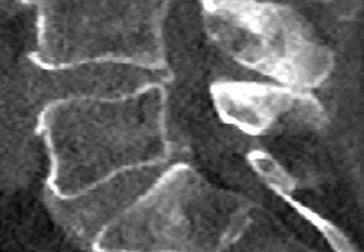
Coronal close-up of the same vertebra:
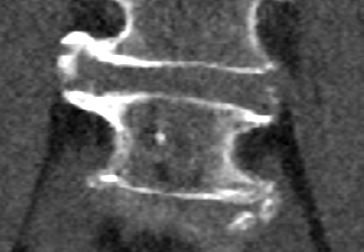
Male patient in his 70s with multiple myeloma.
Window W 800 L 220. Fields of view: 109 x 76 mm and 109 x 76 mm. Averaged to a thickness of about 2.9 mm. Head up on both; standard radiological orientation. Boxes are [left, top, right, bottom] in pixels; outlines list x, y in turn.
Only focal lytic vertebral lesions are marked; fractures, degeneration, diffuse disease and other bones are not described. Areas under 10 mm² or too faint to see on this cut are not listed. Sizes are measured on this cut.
Spine CT, one level in sagittal and coronal reformats, conventional image; non-contrast, dual-layer spectral CT.
The pictures show the lumbar spine.
The pictures are centered on L5. Neighbors in view: L4.
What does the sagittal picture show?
Focal lytic lesion, 6 x 3 mm, at [57, 139, 75, 151].
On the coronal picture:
- Focal lytic lesion, 14 x 6 mm, at [139, 102, 157, 148].
- Focal lytic lesion, 6 x 4 mm, at [155, 162, 170, 180].
- Focal lytic lesion, 4 x 3 mm, at [175, 137, 187, 148].
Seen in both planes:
The lesion at [57, 139, 75, 151] (sagittal) is the one at [175, 137, 187, 148] (coronal): 6 mm front to back, 4 mm side to side, 4 mm tall.